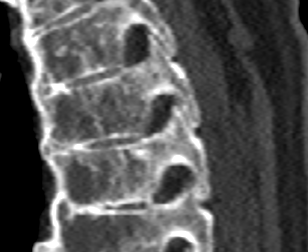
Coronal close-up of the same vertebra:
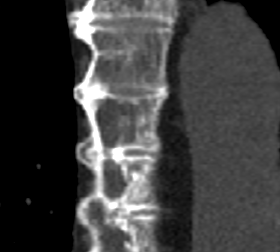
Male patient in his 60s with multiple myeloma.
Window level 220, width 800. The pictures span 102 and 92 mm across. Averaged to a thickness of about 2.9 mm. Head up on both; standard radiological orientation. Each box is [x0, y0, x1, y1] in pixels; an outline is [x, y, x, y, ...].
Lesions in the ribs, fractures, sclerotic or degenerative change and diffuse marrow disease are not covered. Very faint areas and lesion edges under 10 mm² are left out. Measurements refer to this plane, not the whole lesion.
Sagittal and coronal CT close-ups of one vertebra, virtual monoenergetic reconstruction at 80 keV; unenhanced low-dose dual-energy scan.
Thoracic spine.
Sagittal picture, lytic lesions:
Focal lytic lesion, 16 by 11 mm, outline [49, 34, 52, 35, 54, 56, 63, 57, 69, 54, 78, 57, 75, 71, 59, 81, 56, 80, 56, 75, 44, 65, 46, 52, 44, 38].
Focal lytic lesion, 8 by 4 mm, at [86, 40, 102, 61].
Focal lytic lesion, 18 by 11 mm, at [53, 98, 96, 137].
Focal lytic lesion, 17 by 13 mm, at [68, 160, 108, 201].
Focal lytic lesion, partly visible, at [62, 217, 140, 251].
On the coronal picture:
Focal lytic lesion, partly visible, at [121, 0, 144, 11].
Focal lytic lesion, 10 by 8 mm, seen as 2 separate areas, of which the first was measured, [95, 58, 123, 82] and [136, 55, 147, 71].
Focal lytic lesion, 16 by 11 mm, outline [108, 99, 113, 99, 118, 104, 126, 104, 128, 109, 131, 105, 135, 108, 131, 119, 121, 114, 112, 122, 117, 139, 113, 145, 107, 145, 101, 138, 97, 122, 97, 113].
Focal lytic lesion, 9 by 6 mm, at [106, 170, 125, 196].
Focal lytic lesion, partly visible, at [100, 225, 129, 251].
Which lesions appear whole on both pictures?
Sagittal [53, 98, 96, 137] matches coronal [97, 99, 135, 145]; AP 14 mm, transverse 13 mm, craniocaudal 15 mm.
The lesion at [68, 160, 108, 201] (sagittal) is the one at [106, 170, 125, 196] (coronal): 13 mm front to back, 6 mm side to side, 14 mm tall.